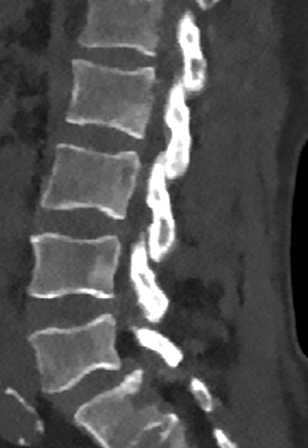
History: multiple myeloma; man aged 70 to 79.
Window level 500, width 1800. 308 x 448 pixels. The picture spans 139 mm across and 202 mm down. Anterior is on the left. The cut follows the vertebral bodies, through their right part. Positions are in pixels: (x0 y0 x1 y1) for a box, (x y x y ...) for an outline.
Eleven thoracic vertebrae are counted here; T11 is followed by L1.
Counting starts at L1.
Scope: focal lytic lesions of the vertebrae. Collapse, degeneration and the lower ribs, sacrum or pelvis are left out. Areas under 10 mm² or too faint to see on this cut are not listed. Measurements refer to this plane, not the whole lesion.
Sagittal reconstruction of a spine CT, monoenergetic 40 keV image; unenhanced low-dose dual-energy scan.
Vertebrae in view: L1 to L5.
Recorded lesions:
No lytic lesion is recorded on this cut.